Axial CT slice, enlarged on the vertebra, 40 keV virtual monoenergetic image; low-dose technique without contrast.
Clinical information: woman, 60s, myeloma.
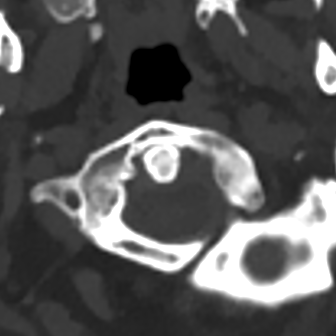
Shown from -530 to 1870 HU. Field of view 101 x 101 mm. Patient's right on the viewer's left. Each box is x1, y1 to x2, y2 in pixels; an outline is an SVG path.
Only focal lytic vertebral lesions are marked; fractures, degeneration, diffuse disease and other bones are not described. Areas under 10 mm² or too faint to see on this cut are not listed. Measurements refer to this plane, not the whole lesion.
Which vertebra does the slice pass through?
Levels in the slice: C1 and C2.
C1 lies at x1=30 y1=121 x2=264 y2=273.
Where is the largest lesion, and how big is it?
No lytic lesion is recorded on this cut.